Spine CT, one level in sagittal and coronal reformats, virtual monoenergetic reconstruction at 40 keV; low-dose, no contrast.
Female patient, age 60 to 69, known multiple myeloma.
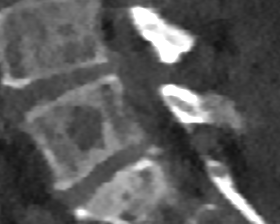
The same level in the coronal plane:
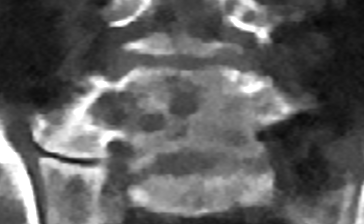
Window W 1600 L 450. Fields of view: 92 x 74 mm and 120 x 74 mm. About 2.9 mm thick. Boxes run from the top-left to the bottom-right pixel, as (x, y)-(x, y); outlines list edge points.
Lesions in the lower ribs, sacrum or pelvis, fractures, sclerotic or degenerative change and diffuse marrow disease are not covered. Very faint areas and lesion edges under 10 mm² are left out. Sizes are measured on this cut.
Region: lumbar spine.
Centered on L5. Neighbors in view: L4.
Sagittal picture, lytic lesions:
14 x 5 mm lytic lesion, at (7, 35)-(23, 78). 15 x 12 mm lytic lesion, seen as 2 separate areas, of which the first was measured, (66, 106)-(104, 150) and (101, 84)-(115, 115).
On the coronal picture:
Partly visible lytic lesion, at (225, 0)-(236, 11). Lytic lesion, 14 x 11 mm, seen as 3 separate areas, of which the first was measured, (95, 93)-(135, 125), (166, 76)-(198, 118) and (139, 114)-(165, 131).